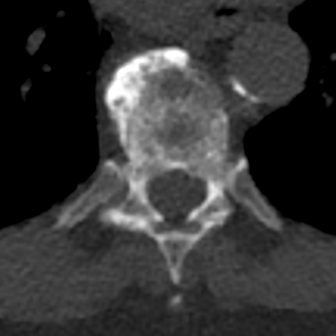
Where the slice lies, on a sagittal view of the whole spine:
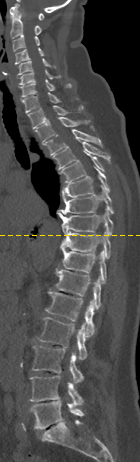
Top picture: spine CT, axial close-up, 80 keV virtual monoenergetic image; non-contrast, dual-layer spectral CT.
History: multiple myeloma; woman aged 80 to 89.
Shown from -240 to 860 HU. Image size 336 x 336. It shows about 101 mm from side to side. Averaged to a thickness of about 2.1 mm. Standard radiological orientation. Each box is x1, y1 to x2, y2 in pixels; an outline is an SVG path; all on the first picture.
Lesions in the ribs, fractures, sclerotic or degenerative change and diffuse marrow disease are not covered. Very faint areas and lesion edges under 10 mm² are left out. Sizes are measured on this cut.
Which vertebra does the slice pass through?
Levels in the slice: T9 and T10.
Vertebra: x1=105 y1=47 x2=231 y2=223.
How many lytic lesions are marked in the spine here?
One focal lytic lesion.
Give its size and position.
- 10 by 8 mm focal lytic lesion, outline M172 72H180L184 81L193 84L188 95L172 99L161 88Z.